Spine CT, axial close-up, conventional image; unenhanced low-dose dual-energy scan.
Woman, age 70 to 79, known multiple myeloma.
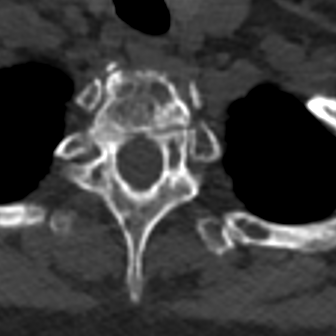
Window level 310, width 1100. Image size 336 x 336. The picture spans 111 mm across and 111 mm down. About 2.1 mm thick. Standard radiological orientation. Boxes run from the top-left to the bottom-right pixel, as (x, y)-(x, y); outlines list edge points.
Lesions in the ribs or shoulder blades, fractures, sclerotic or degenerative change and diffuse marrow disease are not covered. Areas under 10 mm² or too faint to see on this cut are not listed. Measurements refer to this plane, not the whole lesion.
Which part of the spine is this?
Thoracic spine.
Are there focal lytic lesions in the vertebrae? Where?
- Lytic lesion, 0.8 x 0.4 cm, at (169, 142)-(180, 164).